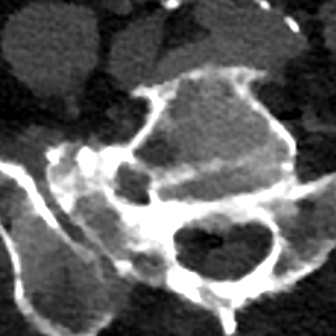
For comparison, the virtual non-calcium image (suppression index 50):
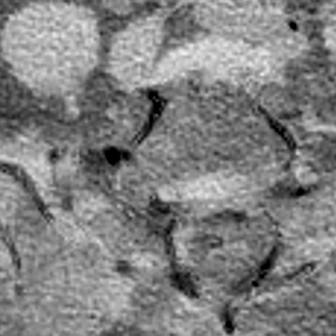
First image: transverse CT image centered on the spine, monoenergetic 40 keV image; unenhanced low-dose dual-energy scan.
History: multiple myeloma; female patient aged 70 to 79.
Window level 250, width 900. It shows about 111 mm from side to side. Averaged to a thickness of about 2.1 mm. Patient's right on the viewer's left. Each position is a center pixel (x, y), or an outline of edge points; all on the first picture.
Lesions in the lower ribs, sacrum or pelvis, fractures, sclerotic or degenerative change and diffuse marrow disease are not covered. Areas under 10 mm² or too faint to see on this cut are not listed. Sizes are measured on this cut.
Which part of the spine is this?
Lumbar spine.
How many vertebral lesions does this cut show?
One osteolytic lesion.
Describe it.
- Osteolytic lesion, 1.3 x 0.9 cm, at center (155, 149).